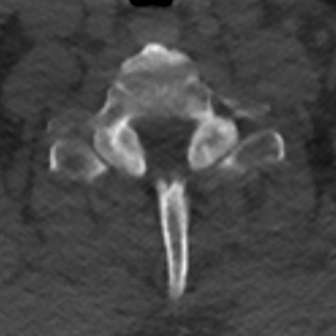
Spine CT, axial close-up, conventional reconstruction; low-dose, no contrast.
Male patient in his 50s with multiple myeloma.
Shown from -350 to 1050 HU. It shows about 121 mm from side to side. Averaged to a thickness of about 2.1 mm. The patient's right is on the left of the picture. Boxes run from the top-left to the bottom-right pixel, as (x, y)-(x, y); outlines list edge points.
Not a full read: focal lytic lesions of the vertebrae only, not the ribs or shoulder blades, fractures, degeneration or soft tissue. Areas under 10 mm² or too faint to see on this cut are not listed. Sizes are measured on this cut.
Region: cervical and thoracic spine.
Recorded lesions:
| Finding | Size | Location |
|---|---|---|
| osteolytic lesion | 8 mm | (187, 86)-(207, 101) |